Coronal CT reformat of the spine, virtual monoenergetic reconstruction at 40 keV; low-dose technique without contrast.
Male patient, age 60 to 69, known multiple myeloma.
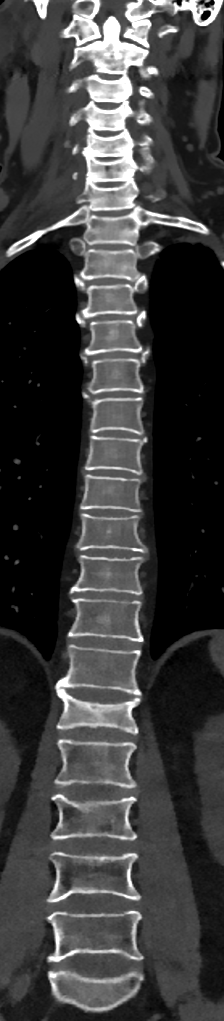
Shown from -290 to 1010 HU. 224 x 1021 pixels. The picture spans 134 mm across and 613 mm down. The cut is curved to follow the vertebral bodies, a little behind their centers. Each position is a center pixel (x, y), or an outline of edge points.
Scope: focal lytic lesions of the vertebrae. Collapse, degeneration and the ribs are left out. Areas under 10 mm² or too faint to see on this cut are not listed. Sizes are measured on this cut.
The image shows C1 to L5.
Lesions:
Osteolytic lesion, 9 x 6 mm, at center (73, 755). 11 x 10 mm osteolytic lesion, at center (72, 816). 8 x 6 mm osteolytic lesion, at center (105, 825). Osteolytic lesion, 5 x 3 mm, at center (120, 816). 14 x 7 mm osteolytic lesion, at center (66, 879). 17 x 7 mm osteolytic lesion, at center (110, 868). Osteolytic lesion, 6 x 5 mm, at center (64, 949). Osteolytic lesion, 4 x 3 mm, at center (126, 940).
Summary: eight osteolytic lesions. The largest measures 17 x 7 mm.